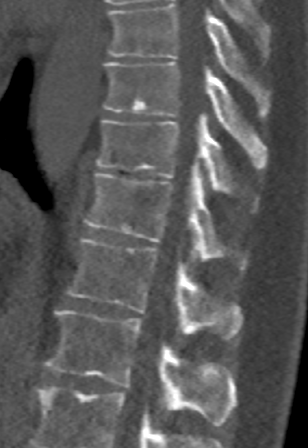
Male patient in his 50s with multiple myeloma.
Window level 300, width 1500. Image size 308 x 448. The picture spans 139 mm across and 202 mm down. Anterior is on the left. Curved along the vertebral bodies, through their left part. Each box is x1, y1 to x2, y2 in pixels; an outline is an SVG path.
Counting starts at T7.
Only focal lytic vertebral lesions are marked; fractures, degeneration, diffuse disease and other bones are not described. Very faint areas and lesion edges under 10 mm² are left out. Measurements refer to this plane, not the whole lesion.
Spine CT, sagittal reformat, conventional reconstruction; low-dose technique without contrast.
Vertebrae in view: T7 to L2.
Lesions:
6 mm osteolytic lesion, at x1=124 y1=38 x2=135 y2=51.
8 mm osteolytic lesion, at x1=111 y1=150 x2=125 y2=163.